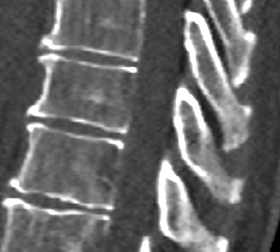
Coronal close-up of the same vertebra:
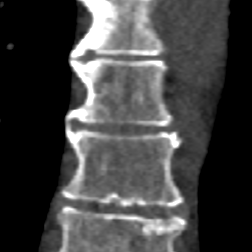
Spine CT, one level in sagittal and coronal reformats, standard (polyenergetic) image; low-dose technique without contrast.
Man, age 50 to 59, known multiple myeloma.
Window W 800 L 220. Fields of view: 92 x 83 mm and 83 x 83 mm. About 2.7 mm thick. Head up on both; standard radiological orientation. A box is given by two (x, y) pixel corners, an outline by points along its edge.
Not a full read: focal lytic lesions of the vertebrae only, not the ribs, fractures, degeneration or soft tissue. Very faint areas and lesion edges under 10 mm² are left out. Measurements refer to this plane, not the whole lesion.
Thoracic spine.
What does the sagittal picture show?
- Lytic lesion, 9 by 7 mm, outline (54, 73) (64, 73) (62, 76) (65, 82) (71, 85) (68, 96) (63, 97) (59, 94) (55, 97) (49, 96) (49, 86).
- Lytic lesion, 11 by 8 mm, outline (109, 147) (117, 150) (114, 169) (110, 175) (99, 175) (91, 160) (99, 160).
- Lytic lesion, 5 by 3 mm, at (98, 180)-(110, 191).
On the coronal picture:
- Lytic lesion, 6 by 4 mm, at (122, 83)-(135, 102).
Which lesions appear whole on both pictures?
Sagittal (49, 73)-(71, 97) matches coronal (122, 83)-(135, 102); AP 7 mm, transverse 4 mm, craniocaudal 8 mm.